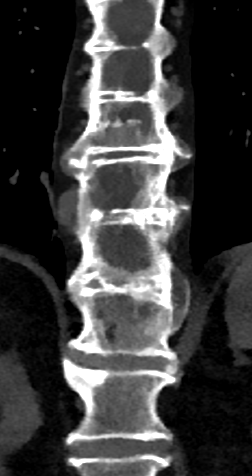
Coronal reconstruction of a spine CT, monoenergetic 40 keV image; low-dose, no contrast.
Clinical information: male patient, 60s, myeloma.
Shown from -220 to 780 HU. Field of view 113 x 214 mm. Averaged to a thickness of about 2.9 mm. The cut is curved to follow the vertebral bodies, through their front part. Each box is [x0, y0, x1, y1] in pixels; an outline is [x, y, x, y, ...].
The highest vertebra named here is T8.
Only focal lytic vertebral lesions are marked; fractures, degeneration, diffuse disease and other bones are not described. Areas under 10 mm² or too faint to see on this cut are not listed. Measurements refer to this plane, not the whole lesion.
The image shows T8 to L3.
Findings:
Partly shown focal lytic lesion, outline [122, 0, 146, 0, 152, 6, 154, 22, 148, 31, 148, 37, 141, 38, 139, 44, 136, 38, 119, 38, 103, 21, 108, 7]. Focal lytic lesion, 25 x 22 mm, outline [140, 47, 146, 49, 150, 55, 152, 64, 150, 88, 139, 95, 124, 90, 119, 85, 107, 87, 103, 80, 103, 66, 106, 59, 115, 51, 137, 50]. 22 x 14 mm focal lytic lesion, outline [134, 102, 147, 103, 154, 116, 152, 119, 154, 121, 154, 129, 151, 128, 147, 134, 143, 134, 140, 129, 136, 127, 142, 122, 140, 118, 129, 118, 125, 122, 117, 116, 108, 117, 108, 112, 119, 111, 123, 105]. 28 x 21 mm focal lytic lesion, outline [116, 163, 128, 163, 132, 176, 136, 174, 136, 165, 137, 170, 145, 174, 143, 180, 146, 186, 135, 194, 127, 208, 101, 210, 92, 204, 90, 198, 97, 182, 95, 172, 104, 165]. 29 x 20 mm focal lytic lesion, outline [102, 225, 132, 225, 139, 233, 146, 235, 152, 245, 152, 254, 148, 256, 150, 264, 144, 269, 131, 271, 105, 262, 103, 255, 99, 254, 96, 251, 98, 248, 94, 246, 96, 228]. Focal lytic lesion, 28 x 19 mm, in 2 parts (size of the first), outline [117, 295, 124, 295, 133, 303, 130, 349, 125, 348, 123, 342, 122, 347, 113, 349, 112, 343, 105, 336, 103, 320, 92, 317, 96, 305, 95, 298] and [138, 302, 154, 318].
Summary: six focal lytic lesions.